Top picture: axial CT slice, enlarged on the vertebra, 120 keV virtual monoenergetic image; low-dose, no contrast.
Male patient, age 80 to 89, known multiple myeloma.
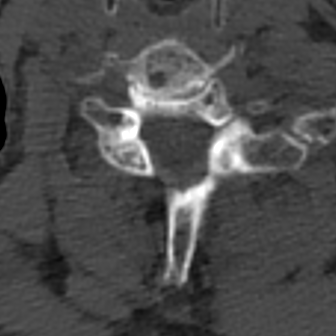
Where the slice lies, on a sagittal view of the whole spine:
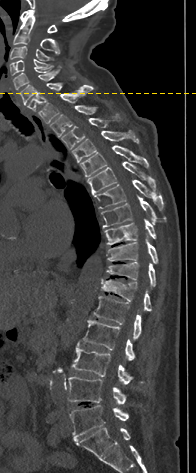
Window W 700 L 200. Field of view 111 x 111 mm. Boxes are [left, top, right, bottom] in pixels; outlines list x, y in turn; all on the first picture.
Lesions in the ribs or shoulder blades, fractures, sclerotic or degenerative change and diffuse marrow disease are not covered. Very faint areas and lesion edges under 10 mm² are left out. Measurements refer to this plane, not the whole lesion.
The slice cuts parts of C6, C7 and T1.
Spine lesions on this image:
- Osteolytic lesion, 6 by 5 mm, at [149, 72, 166, 86].